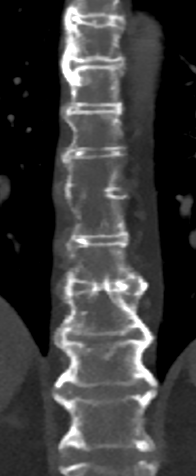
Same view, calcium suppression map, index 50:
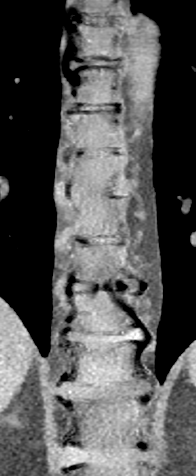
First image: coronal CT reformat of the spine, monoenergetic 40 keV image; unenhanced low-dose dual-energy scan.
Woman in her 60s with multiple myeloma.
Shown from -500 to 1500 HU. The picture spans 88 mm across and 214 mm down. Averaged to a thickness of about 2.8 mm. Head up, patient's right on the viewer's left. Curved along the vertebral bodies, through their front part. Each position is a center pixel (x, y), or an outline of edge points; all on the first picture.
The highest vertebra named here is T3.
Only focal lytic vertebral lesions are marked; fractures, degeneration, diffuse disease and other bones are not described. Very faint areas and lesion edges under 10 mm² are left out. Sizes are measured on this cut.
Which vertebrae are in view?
Vertebrae in view: T3 to L1.
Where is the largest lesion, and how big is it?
24 by 14 mm focal lytic lesion, in 2 parts (size of the first), center (91, 180) and center (95, 214).
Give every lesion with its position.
16 by 11 mm focal lytic lesion, at center (97, 42).
24 by 14 mm focal lytic lesion, in 2 parts (size of the first), center (91, 180) and center (95, 214).
17 by 12 mm focal lytic lesion, at center (96, 262).
21 by 14 mm focal lytic lesion, at center (95, 309).